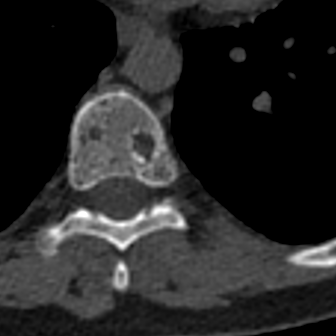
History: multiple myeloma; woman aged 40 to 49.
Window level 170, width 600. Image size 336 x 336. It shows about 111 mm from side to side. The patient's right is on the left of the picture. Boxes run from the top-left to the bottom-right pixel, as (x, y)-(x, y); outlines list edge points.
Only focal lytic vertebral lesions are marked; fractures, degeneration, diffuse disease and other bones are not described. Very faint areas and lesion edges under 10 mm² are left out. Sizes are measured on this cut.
Axial CT slice, enlarged on the vertebra, 120 keV virtual monoenergetic image; non-contrast, dual-layer spectral CT.
The slice lies in the thoracic spine.
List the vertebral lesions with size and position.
- 0.8 x 0.6 cm lytic lesion, at (80, 126)-(100, 144).
- 1.0 x 0.7 cm lytic lesion, at (133, 132)-(153, 160).